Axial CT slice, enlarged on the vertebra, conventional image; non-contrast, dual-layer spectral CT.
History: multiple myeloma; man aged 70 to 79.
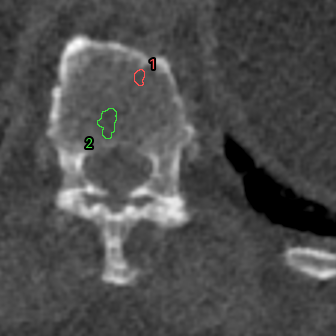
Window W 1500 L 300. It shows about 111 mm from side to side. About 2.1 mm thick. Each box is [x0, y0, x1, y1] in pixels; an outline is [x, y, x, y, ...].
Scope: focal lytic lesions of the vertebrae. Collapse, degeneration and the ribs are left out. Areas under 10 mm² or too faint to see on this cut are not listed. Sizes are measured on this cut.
The slice lies in the thoracic spine.
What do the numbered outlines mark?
1. Osteolytic lesion, 0.5 x 0.3 cm, at [135, 70, 143, 84].
2. Osteolytic lesion, 1.0 x 0.6 cm, at [98, 109, 115, 137].